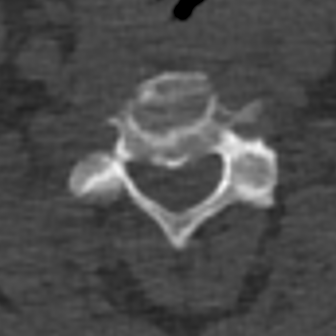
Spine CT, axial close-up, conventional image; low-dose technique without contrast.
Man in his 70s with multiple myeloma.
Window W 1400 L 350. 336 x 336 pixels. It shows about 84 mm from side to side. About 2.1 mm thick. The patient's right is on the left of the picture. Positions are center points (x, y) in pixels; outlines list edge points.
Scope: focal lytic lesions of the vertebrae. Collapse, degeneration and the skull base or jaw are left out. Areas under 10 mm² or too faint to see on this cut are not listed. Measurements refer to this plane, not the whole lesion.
Cervical spine.
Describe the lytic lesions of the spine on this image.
No lytic lesion is recorded on this cut.